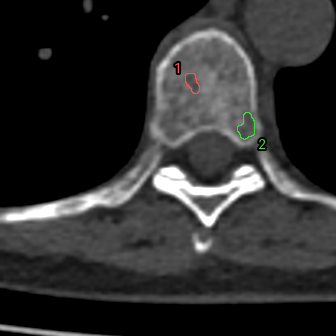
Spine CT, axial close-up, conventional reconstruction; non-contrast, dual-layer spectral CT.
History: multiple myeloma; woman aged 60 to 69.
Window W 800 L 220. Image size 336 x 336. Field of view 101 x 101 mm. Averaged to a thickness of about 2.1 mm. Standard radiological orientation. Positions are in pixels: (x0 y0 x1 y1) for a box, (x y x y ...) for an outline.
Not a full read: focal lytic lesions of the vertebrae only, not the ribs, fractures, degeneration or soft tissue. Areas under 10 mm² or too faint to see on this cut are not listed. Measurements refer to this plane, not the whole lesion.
Thoracic spine.
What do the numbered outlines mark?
1. 0.6 x 0.3 cm focal osteolytic lesion, at (186 74 198 92).
2. 0.8 x 0.5 cm focal osteolytic lesion, at (238 113 253 138).